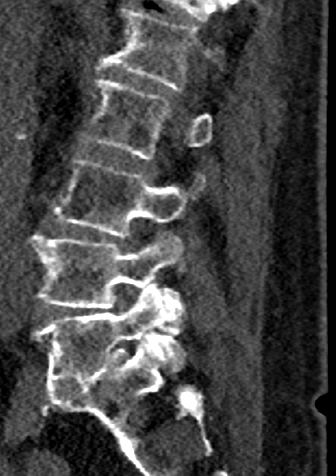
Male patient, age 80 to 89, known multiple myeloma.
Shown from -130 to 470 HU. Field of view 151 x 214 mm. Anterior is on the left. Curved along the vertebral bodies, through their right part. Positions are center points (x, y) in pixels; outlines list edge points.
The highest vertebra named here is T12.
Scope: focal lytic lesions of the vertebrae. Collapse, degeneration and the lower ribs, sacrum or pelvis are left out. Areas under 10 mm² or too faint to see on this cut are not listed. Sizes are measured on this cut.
Sagittal CT reformat of the spine, conventional image; low-dose, no contrast.
The image shows T12 to L5.
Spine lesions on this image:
Focal osteolytic lesion, partly visible, at center (195, 3). 1.1 x 1.0 cm focal osteolytic lesion, at center (137, 135). 2.8 x 2.0 cm focal osteolytic lesion, outline (84, 174) (89, 175) (98, 187) (105, 182) (113, 185) (124, 182) (126, 185) (124, 196) (129, 207) (120, 204) (114, 205) (102, 197) (94, 196) (91, 201) (89, 198) (85, 200) (89, 210) (81, 218) (76, 218) (70, 211) (71, 202) (80, 175). 0.4 x 0.3 cm focal osteolytic lesion, at center (80, 343).
Summary: four focal osteolytic lesions.